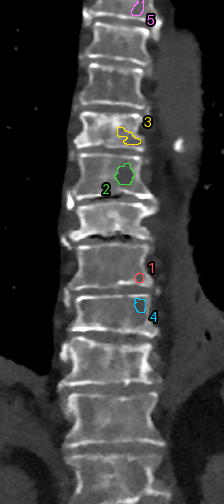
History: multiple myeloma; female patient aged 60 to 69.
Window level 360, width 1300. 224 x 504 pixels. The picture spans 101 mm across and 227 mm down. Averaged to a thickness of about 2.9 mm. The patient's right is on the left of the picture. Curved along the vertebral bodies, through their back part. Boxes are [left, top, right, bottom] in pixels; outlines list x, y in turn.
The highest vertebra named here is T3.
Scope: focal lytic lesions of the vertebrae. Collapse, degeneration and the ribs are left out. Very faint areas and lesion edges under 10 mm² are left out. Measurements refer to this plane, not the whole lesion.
Spine CT, coronal reformat, virtual monoenergetic reconstruction at 40 keV; low-dose technique without contrast.
Vertebrae in view: T3 to L1.
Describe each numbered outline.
1. 4 by 3 mm lytic lesion, at [136, 274, 142, 281].
2. 10 by 8 mm lytic lesion, at [115, 164, 133, 183].
3. 12 by 5 mm lytic lesion, at [118, 128, 139, 143].
4. Lytic lesion, 6 by 4 mm, at [135, 299, 144, 311].
5. Partly shown lytic lesion, at [132, 0, 142, 14].